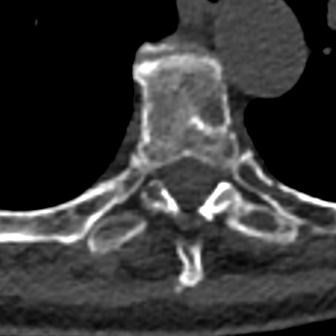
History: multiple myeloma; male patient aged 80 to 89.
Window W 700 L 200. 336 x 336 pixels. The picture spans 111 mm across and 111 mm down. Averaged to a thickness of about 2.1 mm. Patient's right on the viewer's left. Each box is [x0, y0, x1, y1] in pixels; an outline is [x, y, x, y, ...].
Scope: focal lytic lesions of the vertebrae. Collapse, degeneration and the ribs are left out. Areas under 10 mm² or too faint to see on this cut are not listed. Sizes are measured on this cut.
Axial CT of the spine, zoomed in, conventional image; unenhanced low-dose dual-energy scan.
Region: thoracic spine.
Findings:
Osteolytic lesion, 10 x 8 mm, in 2 parts (size of the first), [200, 98, 223, 126] and [181, 74, 192, 87]. Osteolytic lesion, 11 x 5 mm, at [242, 213, 273, 229].
Summary: two osteolytic lesions.